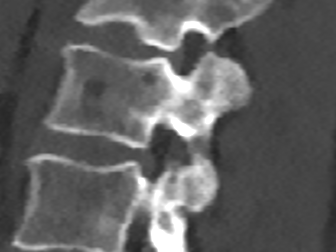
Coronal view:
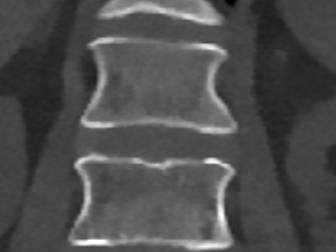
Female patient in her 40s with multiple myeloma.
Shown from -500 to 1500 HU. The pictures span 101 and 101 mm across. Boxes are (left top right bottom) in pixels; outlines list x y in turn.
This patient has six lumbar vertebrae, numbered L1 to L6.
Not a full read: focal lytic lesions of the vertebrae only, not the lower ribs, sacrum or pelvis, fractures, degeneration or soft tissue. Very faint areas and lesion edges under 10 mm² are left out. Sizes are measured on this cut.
Sagittal and coronal CT close-ups of one vertebra, virtual monoenergetic reconstruction at 40 keV; unenhanced low-dose dual-energy scan.
Lumbar spine.
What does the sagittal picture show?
[{"label": "lytic lesion", "size": "14 by 7 mm", "location": "(81 76 105 120)"}]
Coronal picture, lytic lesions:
[{"label": "lytic lesion", "size": "8 by 5 mm", "location": "seen as 2 separate areas, of which the first was measured, (104 68 122 95) and (106 91 132 112)"},
{"label": "lytic lesion", "size": "5 by 3 mm", "location": "(201 222 213 239)"}]